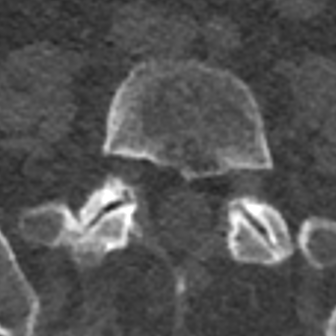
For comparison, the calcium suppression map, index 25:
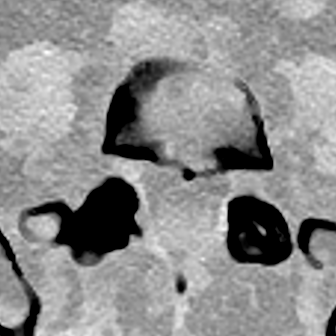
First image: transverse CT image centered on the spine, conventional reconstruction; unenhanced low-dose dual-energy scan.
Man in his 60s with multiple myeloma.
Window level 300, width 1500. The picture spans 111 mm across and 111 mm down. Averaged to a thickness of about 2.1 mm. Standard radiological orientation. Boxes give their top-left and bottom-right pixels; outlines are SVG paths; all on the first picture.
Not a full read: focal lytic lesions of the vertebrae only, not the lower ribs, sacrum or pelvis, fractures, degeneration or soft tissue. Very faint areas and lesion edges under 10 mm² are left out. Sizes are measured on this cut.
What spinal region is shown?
Region: lumbar spine.
The vertebra's cross-section is at x1=83 y1=59 x2=280 y2=262.
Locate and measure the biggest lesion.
No lytic lesion is recorded on this cut.